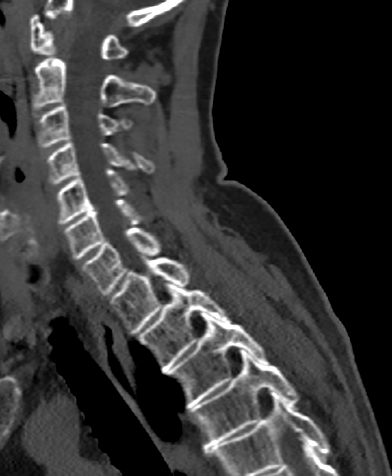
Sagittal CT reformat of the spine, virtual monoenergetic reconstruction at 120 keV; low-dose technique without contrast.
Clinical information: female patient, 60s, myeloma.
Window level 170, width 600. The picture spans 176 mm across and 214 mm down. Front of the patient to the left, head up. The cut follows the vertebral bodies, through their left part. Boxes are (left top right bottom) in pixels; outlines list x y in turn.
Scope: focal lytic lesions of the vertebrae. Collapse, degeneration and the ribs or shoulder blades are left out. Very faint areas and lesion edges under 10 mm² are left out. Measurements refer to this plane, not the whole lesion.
Vertebrae in view: C1 to T6.
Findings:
- Osteolytic lesion, 5 x 3 mm, at (107 85 114 94).
- Osteolytic lesion, 7 x 6 mm, at (48 114 61 127).
- Osteolytic lesion, 7 x 6 mm, at (65 186 78 200).
- Osteolytic lesion, 14 x 6 mm, at (118 295 139 324).
- Osteolytic lesion, 7 x 5 mm, seen as 2 separate areas, of which the first was measured, (165 340 176 353) and (155 327 166 336).